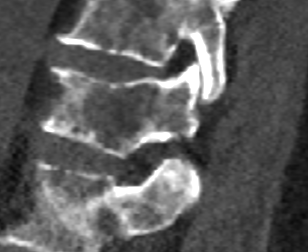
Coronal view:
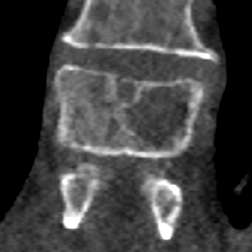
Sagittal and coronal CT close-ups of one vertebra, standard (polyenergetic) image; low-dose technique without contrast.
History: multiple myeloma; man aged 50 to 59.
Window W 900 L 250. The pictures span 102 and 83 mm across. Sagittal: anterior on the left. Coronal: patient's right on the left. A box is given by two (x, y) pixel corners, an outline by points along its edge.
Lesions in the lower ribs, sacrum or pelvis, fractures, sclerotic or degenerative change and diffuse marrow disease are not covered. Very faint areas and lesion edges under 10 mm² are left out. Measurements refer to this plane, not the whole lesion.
Thoracic and lumbar spine.
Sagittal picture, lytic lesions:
- 7 by 4 mm focal lytic lesion, at (94, 32)-(112, 47).
- Partly shown focal lytic lesion, at (129, 0)-(159, 22).
- 26 by 20 mm focal lytic lesion, outline (104, 85) (108, 85) (108, 93) (137, 85) (151, 85) (156, 89) (156, 99) (151, 103) (154, 110) (136, 116) (139, 127) (132, 134) (116, 136) (120, 147) (105, 147) (98, 140) (98, 131) (85, 125) (83, 102).
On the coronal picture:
- 5 by 3 mm focal lytic lesion, at (88, 32)-(100, 42).
- 6 by 4 mm focal lytic lesion, at (96, 2)-(107, 20).
- 7 by 4 mm focal lytic lesion, at (135, 30)-(155, 42).
- 11 by 6 mm focal lytic lesion, in 2 parts (size of the first), (90, 74)-(109, 105) and (108, 118)-(117, 135).
- 23 by 18 mm focal lytic lesion, in 2 parts (size of the first), outline (162, 86) (177, 86) (189, 92) (189, 96) (183, 98) (187, 103) (187, 115) (184, 126) (175, 131) (170, 142) (152, 145) (135, 134) (135, 127) (129, 123) (126, 109) (132, 107) (145, 92) and (117, 81)-(133, 96).
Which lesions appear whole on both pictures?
The lesion at (94, 32)-(112, 47) (sagittal) is the one at (135, 30)-(155, 42) (coronal): 6 mm front to back, 7 mm side to side, 5 mm tall.